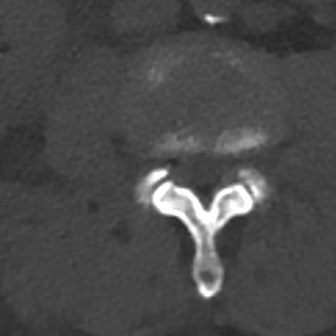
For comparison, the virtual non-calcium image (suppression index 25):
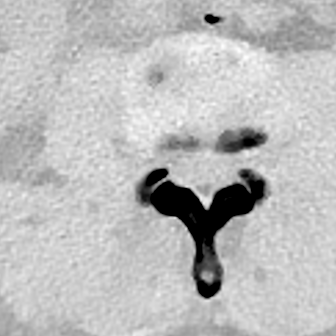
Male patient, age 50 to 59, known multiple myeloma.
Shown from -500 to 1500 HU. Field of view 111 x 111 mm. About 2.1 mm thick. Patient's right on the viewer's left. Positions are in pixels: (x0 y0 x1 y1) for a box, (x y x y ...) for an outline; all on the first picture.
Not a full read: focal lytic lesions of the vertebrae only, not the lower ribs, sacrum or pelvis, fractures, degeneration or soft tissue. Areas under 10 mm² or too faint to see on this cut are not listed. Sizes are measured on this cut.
First image: axial CT slice, enlarged on the vertebra, virtual monoenergetic reconstruction at 40 keV; unenhanced low-dose dual-energy scan.
The slice lies in the lumbar spine.
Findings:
No focal lytic lesion is marked on this image.